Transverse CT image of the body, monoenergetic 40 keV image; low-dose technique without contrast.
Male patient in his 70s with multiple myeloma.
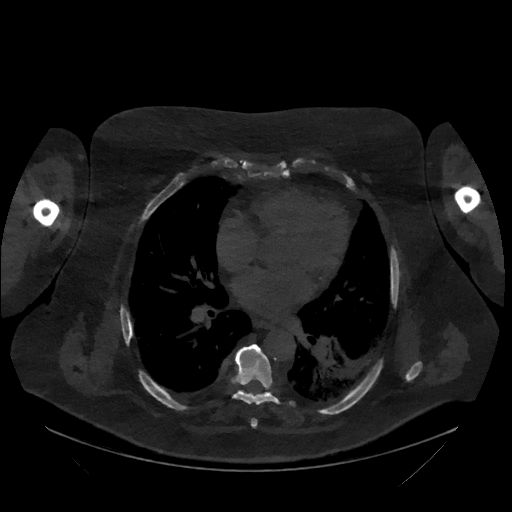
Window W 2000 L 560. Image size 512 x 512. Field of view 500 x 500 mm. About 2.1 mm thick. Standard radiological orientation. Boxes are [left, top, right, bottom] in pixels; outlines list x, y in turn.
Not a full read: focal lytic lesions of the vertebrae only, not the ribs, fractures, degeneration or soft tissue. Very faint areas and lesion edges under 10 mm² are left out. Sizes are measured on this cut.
The slice lies in the thoracic spine.
The slice cuts parts of T6 and T7.
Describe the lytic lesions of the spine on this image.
No lytic lesion is recorded on this cut.